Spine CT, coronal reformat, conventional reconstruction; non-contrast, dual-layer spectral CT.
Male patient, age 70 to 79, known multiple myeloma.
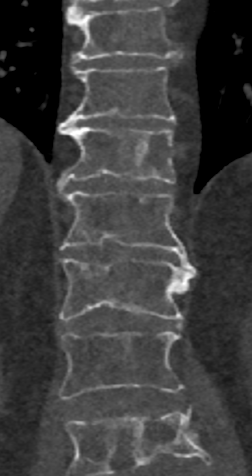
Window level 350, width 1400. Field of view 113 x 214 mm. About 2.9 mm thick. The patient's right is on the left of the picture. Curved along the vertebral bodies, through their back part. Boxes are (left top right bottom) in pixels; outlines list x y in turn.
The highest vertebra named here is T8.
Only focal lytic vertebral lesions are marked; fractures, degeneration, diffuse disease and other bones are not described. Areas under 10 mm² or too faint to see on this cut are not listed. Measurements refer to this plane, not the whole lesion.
The image shows T8 to L2.
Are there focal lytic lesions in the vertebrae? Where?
Osteolytic lesion, 18 by 13 mm, outline (113 14 119 16 119 25 117 29 110 34 110 49 103 50 94 42 89 26 94 19 100 15); about 50 HU inside. 10 by 6 mm osteolytic lesion, at (146 40 167 55); about 50 HU inside. 11 by 10 mm osteolytic lesion, outline (92 72 99 72 110 77 108 85 104 87 101 94 92 94 88 82); about 60 HU inside. 13 by 8 mm osteolytic lesion, outline (88 133 104 134 112 139 112 145 107 149 93 149 84 141 84 138); about 40 HU inside. Osteolytic lesion, 16 by 10 mm, outline (161 134 164 134 167 141 169 153 164 161 164 167 158 169 153 165 147 166 144 158 150 153 151 136); about 60 HU inside. Osteolytic lesion, 9 by 5 mm, at (146 280 164 290). 12 by 8 mm osteolytic lesion, outline (89 348 95 351 95 354 98 354 91 366 88 366 85 363 75 363 72 360 75 353 78 351 86 352); about 10 HU inside. 21 by 12 mm osteolytic lesion, outline (148 336 152 336 155 340 159 340 162 343 162 355 156 370 156 376 153 379 151 379 148 374 151 366 140 358 139 352 133 343 133 339 136 337); about 20 HU inside. Osteolytic lesion, 16 by 12 mm, seen as 2 separate areas, of which the first was measured, outline (97 425 104 429 103 433 97 438 99 442 103 444 106 451 104 457 100 460 82 455 79 447 83 437 83 431) and (76 462 94 475); about 30 HU inside. Osteolytic lesion, 14 by 10 mm, seen as 2 separate areas, of which the first was measured, outline (155 421 168 425 171 424 171 428 175 431 175 436 166 441 151 444 146 437 146 429 148 423) and outline (119 441 127 441 132 446 128 451 132 456 133 463 130 467 121 471 113 469 110 464); about 20 HU inside.
In all, ten osteolytic lesions on this image. The largest measures 21 by 12 mm.